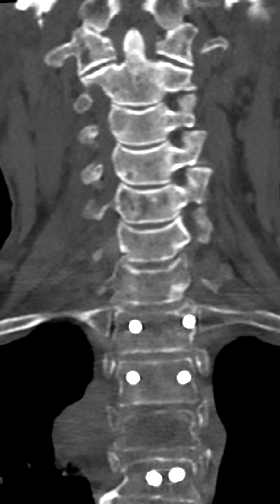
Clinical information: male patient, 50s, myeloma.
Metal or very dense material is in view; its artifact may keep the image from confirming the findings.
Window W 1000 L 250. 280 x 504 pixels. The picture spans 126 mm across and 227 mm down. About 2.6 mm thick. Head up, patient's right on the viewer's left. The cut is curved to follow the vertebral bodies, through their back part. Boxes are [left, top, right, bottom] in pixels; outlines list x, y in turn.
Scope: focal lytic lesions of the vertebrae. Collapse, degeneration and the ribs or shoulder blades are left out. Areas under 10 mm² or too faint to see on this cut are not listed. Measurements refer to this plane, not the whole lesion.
Spine CT, coronal reformat, conventional image; non-contrast, dual-layer spectral CT.
Levels shown: C1 to T4.
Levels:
C1: [45, 22, 227, 75]
C2: [73, 28, 195, 111]
C3: [79, 95, 196, 146]
C4: [81, 131, 205, 185]
C5: [83, 168, 211, 223]
C6: [93, 208, 213, 261]
C7: [99, 256, 231, 304]
T1: [112, 305, 197, 354]
T2: [117, 354, 198, 406]
T3: [121, 411, 199, 454]
T4: [100, 455, 199, 503]
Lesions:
Focal osteolytic lesion, 8 by 4 mm, in 2 parts (size of the first), [140, 197, 150, 213] and [120, 191, 127, 199].
Total: one focal osteolytic lesion.